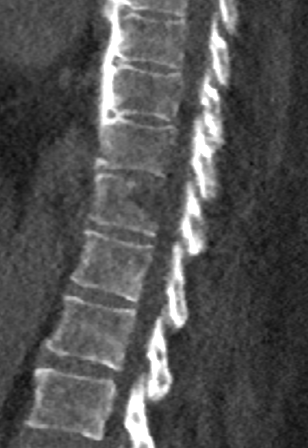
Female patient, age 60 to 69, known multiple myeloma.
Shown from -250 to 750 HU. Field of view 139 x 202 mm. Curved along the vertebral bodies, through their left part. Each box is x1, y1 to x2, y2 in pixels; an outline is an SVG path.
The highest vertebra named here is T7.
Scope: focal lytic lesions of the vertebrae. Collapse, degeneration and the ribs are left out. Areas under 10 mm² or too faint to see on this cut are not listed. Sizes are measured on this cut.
Spine CT, sagittal reformat, conventional reconstruction; unenhanced low-dose dual-energy scan.
Vertebrae in view: T7 to L2.
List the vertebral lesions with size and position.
Osteolytic lesion, 5 mm, at x1=136 y1=21 x2=145 y2=31. 21 mm osteolytic lesion, outline M142 183H158L161 186L175 188V192L165 194L156 202V211L152 216L129 198L131 191L134 188H138Z.
Total: two osteolytic lesions. The largest measures 21 mm.